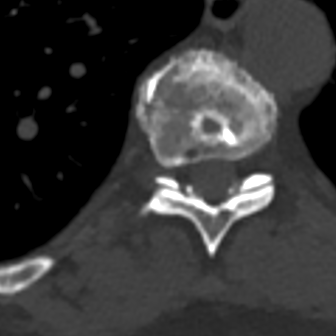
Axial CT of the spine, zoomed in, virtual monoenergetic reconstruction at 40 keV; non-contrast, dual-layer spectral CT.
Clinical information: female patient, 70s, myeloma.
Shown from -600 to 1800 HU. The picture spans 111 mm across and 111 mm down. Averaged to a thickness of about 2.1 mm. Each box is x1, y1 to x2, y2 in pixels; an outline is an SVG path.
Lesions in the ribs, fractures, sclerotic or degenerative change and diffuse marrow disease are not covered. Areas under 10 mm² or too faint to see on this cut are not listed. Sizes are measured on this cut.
The slice lies in the thoracic spine.
The slice cuts parts of T10 and T11.
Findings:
| Finding | Size | Location |
|---|---|---|
| lytic lesion | 5 by 3 mm | x1=184 y1=149 x2=197 y2=157 |